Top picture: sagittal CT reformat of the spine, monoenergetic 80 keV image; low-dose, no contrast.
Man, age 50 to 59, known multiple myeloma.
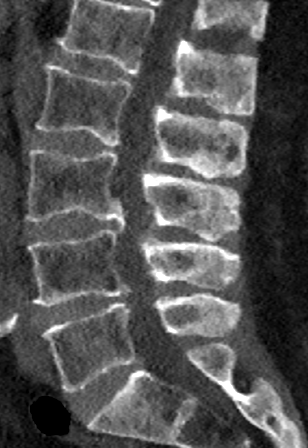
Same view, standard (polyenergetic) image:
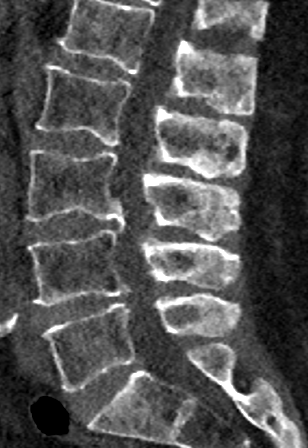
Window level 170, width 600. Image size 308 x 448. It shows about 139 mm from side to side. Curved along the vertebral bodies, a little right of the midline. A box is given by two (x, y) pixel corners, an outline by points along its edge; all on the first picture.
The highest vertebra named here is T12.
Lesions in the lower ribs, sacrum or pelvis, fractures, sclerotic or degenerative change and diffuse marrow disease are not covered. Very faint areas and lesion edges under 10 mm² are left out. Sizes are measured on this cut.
Vertebrae in view: T12 to L5.
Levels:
T12: (144, 0)-(266, 39); L1: (59, 0)-(255, 114); L2: (35, 66)-(247, 177); L3: (26, 150)-(238, 241); L4: (28, 230)-(240, 305); L5: (42, 293)-(240, 391)
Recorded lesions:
8 x 6 mm focal lytic lesion, at (172, 190)-(186, 205). 7 x 4 mm focal lytic lesion, at (107, 275)-(116, 290). Focal lytic lesion, 12 x 6 mm, at (53, 336)-(70, 360). 16 x 6 mm focal lytic lesion, outline (116, 325) (119, 326) (119, 337) (123, 340) (125, 339) (130, 351) (127, 358) (118, 356) (118, 351) (114, 344).
In all, four focal lytic lesions on this image. The largest measures 16 x 6 mm.